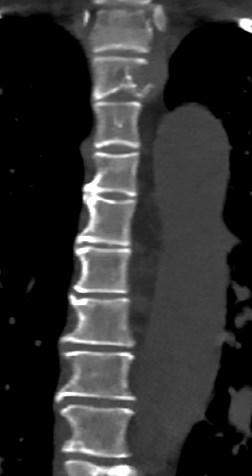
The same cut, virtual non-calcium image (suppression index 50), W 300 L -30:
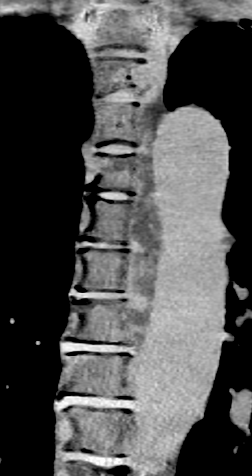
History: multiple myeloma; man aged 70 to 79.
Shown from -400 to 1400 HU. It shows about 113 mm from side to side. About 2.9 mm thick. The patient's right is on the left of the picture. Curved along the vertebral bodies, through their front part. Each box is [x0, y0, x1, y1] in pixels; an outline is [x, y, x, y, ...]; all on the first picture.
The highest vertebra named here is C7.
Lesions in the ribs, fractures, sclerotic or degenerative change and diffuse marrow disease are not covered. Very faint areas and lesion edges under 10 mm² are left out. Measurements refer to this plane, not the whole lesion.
Top picture: coronal CT reformat of the spine, monoenergetic 40 keV image; non-contrast, dual-layer spectral CT.
The image shows C7 to T10.
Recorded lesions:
Lytic lesion, 7 mm, at [112, 69, 124, 80]. 9 mm lytic lesion, at [132, 67, 145, 84].
Total: two lytic lesions. The largest measures 9 mm.